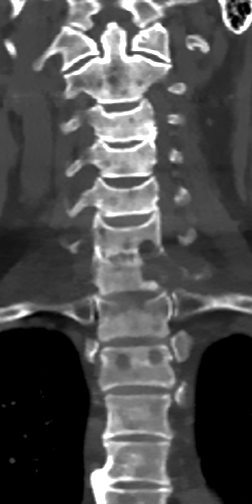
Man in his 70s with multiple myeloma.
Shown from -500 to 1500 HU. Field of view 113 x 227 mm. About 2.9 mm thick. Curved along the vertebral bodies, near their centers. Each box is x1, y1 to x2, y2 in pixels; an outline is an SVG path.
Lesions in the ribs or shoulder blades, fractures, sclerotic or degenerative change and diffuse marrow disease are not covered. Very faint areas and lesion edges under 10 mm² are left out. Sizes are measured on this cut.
Coronal CT reformat of the spine, monoenergetic 40 keV image; low-dose technique without contrast.
Levels shown: C1 to T5.
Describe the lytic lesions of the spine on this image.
5 by 2 mm osteolytic lesion, at x1=75 y1=80 x2=85 y2=85. 4 by 4 mm osteolytic lesion, at x1=108 y1=75 x2=117 y2=84. 20 by 14 mm osteolytic lesion, at x1=140 y1=239 x2=171 y2=281. Osteolytic lesion, 7 by 6 mm, at x1=116 y1=354 x2=128 y2=368. Osteolytic lesion, 7 by 6 mm, at x1=149 y1=350 x2=161 y2=362. Osteolytic lesion, partly shown, at x1=118 y1=495 x2=136 y2=503.
In all, six osteolytic lesions on this image.